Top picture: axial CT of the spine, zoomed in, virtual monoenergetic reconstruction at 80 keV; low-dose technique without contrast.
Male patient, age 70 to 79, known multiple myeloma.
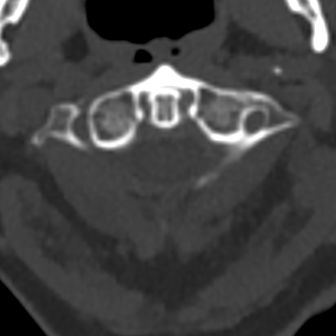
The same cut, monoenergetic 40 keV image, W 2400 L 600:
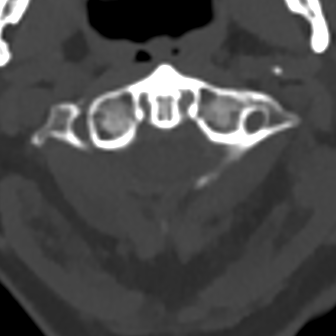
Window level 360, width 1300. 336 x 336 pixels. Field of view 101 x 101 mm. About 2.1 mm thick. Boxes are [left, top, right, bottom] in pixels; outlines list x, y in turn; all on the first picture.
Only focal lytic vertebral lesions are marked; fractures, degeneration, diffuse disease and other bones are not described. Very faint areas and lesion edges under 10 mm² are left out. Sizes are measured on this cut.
Levels in the slice: C1 and C2.
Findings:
No focal lytic lesion is marked on this image.